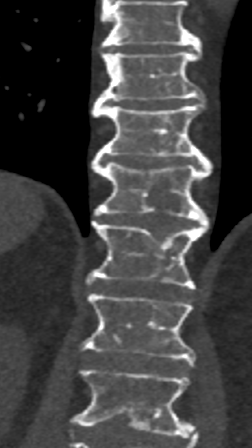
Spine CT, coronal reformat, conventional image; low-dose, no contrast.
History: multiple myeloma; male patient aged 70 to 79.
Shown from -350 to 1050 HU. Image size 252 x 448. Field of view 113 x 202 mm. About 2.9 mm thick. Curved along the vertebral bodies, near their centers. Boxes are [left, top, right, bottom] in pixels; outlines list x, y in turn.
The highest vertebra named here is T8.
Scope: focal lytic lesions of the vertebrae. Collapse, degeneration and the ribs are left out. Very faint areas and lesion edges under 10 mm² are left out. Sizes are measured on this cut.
Levels shown: T8 to L2.
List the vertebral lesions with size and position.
- Osteolytic lesion, 8 x 4 mm, at [175, 113, 184, 129].
- Osteolytic lesion, 17 x 14 mm, at [146, 178, 180, 212]; attenuation near 70 HU.